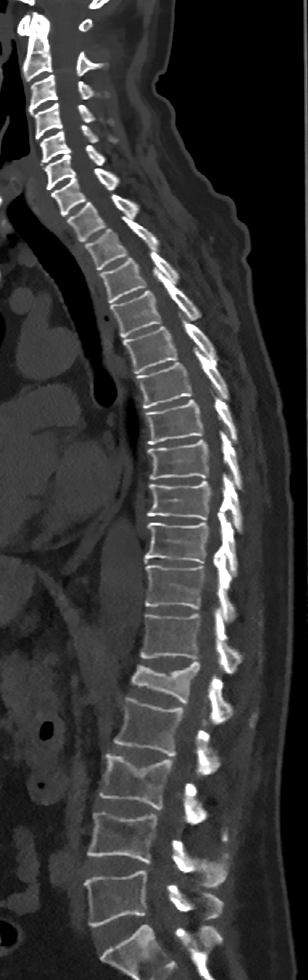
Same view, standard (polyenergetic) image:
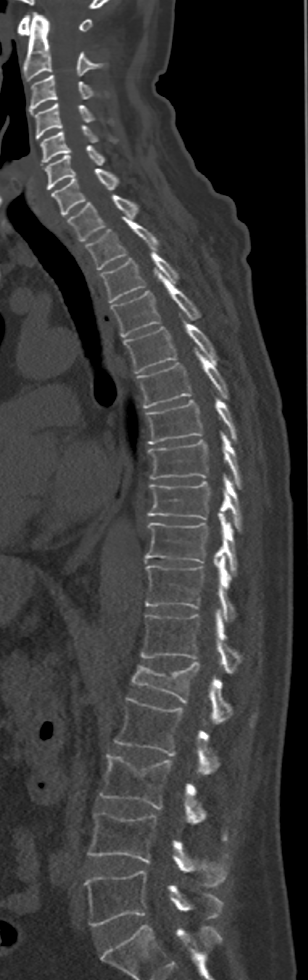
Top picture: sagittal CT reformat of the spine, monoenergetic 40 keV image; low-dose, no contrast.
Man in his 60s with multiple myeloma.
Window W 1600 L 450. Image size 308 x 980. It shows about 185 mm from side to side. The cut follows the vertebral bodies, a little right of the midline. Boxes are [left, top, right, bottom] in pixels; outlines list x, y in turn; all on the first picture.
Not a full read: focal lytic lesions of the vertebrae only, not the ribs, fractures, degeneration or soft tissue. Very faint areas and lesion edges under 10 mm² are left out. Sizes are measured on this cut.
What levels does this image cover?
Levels shown: C1 to L5.
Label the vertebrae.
C1: [18, 15, 91, 34]; C2: [23, 13, 102, 80]; C3: [29, 75, 92, 113]; C4: [34, 103, 92, 138]; C5: [40, 126, 116, 162]; C6: [45, 146, 104, 190]; C7: [52, 168, 118, 215]; T1: [68, 195, 136, 241]; T2: [85, 217, 157, 270]; T3: [100, 251, 176, 302]; T4: [110, 273, 199, 336]; T5: [123, 320, 215, 373]; T6: [137, 354, 228, 408]; T7: [146, 401, 236, 443]; T8: [148, 436, 241, 483]; T9: [148, 479, 241, 526]; T10: [145, 513, 237, 573]; T11: [145, 551, 235, 621]; T12: [140, 610, 241, 673]; L1: [131, 663, 231, 723]; L2: [114, 698, 219, 774]; L3: [100, 754, 226, 839]; L4: [87, 812, 226, 885]; L5: [84, 871, 223, 925]
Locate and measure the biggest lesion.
- 1.2 x 0.7 cm lytic lesion, at [155, 529, 166, 547].